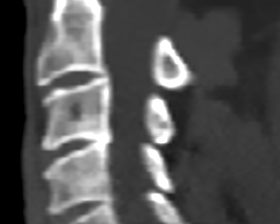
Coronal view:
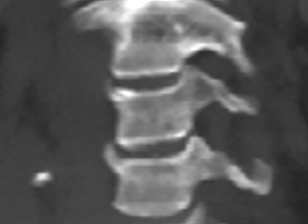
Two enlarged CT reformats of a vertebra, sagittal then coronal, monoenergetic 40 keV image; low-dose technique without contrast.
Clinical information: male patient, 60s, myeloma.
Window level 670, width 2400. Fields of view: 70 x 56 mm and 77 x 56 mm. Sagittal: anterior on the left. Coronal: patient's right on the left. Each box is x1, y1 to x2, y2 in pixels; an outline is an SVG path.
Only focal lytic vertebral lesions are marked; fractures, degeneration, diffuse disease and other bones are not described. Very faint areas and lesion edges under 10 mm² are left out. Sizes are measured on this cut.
Region: cervical spine.
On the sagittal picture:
No focal lytic lesion is marked on this image.
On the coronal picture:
No lytic lesion was outlined on this cut.